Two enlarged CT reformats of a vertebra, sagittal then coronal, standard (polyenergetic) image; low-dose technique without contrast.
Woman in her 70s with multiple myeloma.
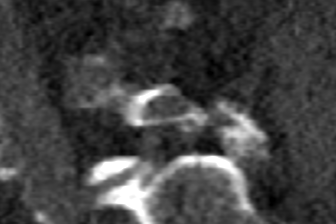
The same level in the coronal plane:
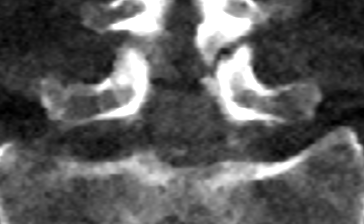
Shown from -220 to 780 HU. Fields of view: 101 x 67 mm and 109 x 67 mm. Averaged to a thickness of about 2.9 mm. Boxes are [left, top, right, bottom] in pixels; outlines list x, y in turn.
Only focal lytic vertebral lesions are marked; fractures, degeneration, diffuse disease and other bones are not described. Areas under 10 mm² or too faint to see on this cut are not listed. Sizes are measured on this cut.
Region: lumbar spine.
The pictures are centered on L5. Also in view: L4.
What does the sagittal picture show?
12 mm lytic lesion, at [149, 96, 187, 115].
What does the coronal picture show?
8 mm lytic lesion, at [71, 97, 96, 115].
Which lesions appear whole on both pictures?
The lesion at [149, 96, 187, 115] (sagittal) is the one at [71, 97, 96, 115] (coronal): 12 mm front to back, 8 mm side to side, 6 mm tall.